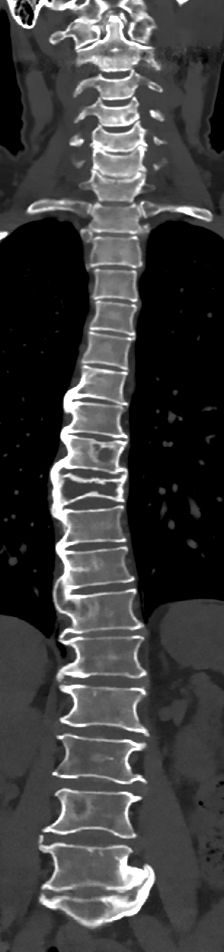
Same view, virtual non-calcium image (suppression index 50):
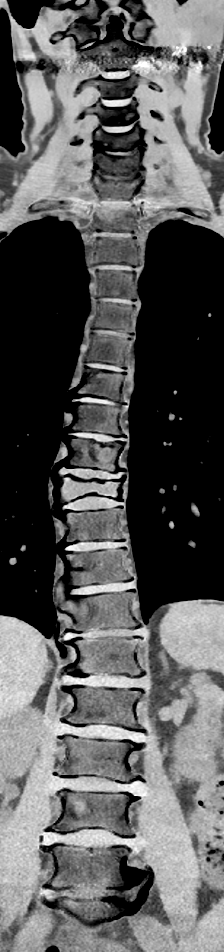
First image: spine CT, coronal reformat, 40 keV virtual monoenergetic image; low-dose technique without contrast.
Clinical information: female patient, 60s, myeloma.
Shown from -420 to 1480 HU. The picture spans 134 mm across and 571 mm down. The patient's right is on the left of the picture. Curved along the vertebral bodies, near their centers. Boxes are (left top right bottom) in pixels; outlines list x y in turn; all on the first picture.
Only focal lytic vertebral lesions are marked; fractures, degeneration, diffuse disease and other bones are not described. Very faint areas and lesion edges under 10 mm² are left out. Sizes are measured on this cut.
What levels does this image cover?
Vertebrae in view: C1 to L5.
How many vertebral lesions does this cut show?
Four osteolytic lesions.
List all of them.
- 11 x 8 mm osteolytic lesion, at (96 448 113 461).
- 34 x 12 mm osteolytic lesion, at (61 478 116 498).
- 11 x 5 mm osteolytic lesion, in 3 parts (size of the first), (60 601 76 609), (57 583 62 599) and (80 603 88 615).
- 8 x 7 mm osteolytic lesion, at (74 802 85 813).